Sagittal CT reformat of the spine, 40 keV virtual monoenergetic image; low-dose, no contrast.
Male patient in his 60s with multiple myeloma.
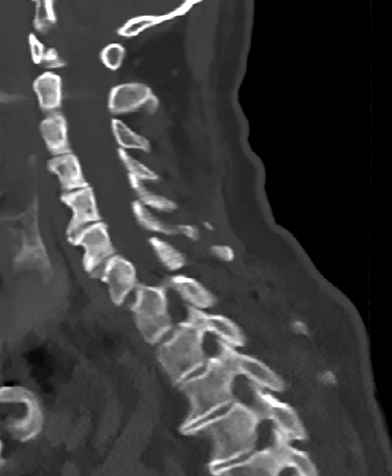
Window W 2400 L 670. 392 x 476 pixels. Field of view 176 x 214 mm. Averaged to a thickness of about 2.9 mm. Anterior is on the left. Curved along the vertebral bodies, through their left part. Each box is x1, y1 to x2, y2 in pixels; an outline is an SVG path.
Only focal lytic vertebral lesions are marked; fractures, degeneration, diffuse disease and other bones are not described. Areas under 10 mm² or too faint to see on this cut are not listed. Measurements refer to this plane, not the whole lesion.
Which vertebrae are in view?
Vertebrae in view: C1 to T5.
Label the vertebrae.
C1: x1=29 y1=33 x2=124 y2=69; C2: x1=34 y1=72 x2=156 y2=115; C3: x1=40 y1=116 x2=148 y2=153; C4: x1=49 y1=148 x2=158 y2=188; C5: x1=62 y1=174 x2=176 y2=240; C6: x1=71 y1=202 x2=210 y2=272; C7: x1=101 y1=238 x2=232 y2=304; T1: x1=131 y1=275 x2=215 y2=343; T2: x1=155 y1=307 x2=304 y2=382; T3: x1=181 y1=343 x2=334 y2=427; T4: x1=184 y1=387 x2=306 y2=467; T5: x1=212 y1=429 x2=318 y2=475
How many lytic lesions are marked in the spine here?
Seven osteolytic lesions.
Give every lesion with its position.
- Osteolytic lesion, 0.6 x 0.3 cm, at x1=110 y1=275 x2=118 y2=285.
- Osteolytic lesion, 0.6 x 0.4 cm, at x1=144 y1=326 x2=156 y2=336.
- Osteolytic lesion, 0.4 x 0.3 cm, at x1=178 y1=363 x2=187 y2=369.
- Osteolytic lesion, 0.5 x 0.4 cm, at x1=201 y1=402 x2=211 y2=410.
- Osteolytic lesion, 0.8 x 0.5 cm, at x1=218 y1=429 x2=230 y2=442.
- Osteolytic lesion, partly visible, at x1=231 y1=468 x2=245 y2=475.
- Osteolytic lesion, partly visible, at x1=247 y1=468 x2=263 y2=475.